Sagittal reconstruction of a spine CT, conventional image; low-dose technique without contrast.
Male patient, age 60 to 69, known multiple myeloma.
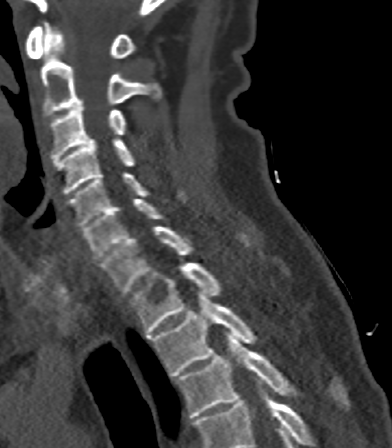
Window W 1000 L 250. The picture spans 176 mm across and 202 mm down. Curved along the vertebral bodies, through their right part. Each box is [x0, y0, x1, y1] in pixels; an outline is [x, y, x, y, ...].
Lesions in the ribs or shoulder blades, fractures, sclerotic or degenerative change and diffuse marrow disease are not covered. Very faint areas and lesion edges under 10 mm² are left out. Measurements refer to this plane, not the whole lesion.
Levels shown: C1 to T4.
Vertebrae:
C1: [25, 27, 135, 59]; C2: [40, 24, 161, 114]; C3: [51, 104, 124, 161]; C4: [55, 140, 135, 192]; C5: [69, 174, 147, 226]; C6: [84, 199, 161, 258]; C7: [101, 226, 248, 292]; T1: [132, 262, 219, 333]; T2: [150, 292, 254, 375]; T3: [177, 336, 347, 417]; T4: [193, 394, 312, 447]
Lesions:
- Focal lytic lesion, 13 by 8 mm, at [47, 75, 67, 102].
- Focal lytic lesion, 12 by 9 mm, at [142, 279, 167, 303].